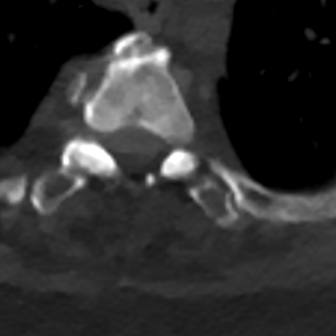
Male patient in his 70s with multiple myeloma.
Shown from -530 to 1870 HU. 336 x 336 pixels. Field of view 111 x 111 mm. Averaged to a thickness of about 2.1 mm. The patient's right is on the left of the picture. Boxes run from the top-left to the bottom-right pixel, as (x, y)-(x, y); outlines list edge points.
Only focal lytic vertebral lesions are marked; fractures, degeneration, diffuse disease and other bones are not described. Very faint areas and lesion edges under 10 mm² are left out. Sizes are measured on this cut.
Spine CT, axial close-up, virtual monoenergetic reconstruction at 40 keV; low-dose technique without contrast.
Region: thoracic spine.
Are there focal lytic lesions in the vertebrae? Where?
No lytic lesion was outlined on this cut.